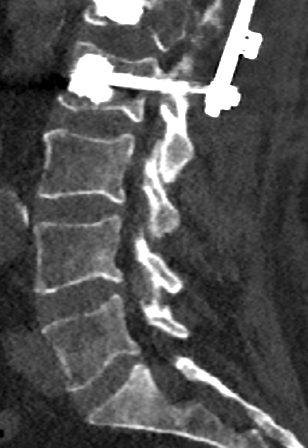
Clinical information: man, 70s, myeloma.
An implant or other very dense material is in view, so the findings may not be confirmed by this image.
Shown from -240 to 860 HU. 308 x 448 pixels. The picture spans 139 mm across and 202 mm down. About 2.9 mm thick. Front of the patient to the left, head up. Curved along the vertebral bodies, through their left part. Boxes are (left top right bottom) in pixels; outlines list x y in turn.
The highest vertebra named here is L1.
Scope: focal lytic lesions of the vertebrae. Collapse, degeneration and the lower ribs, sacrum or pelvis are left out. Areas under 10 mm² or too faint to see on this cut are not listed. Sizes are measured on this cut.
Spine CT, sagittal reformat, standard (polyenergetic) image; non-contrast, dual-layer spectral CT.
Vertebrae in view: L1 to L5.
Findings:
No lytic lesion was outlined on this cut.